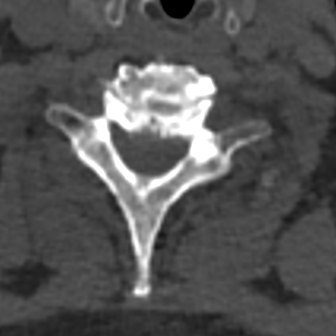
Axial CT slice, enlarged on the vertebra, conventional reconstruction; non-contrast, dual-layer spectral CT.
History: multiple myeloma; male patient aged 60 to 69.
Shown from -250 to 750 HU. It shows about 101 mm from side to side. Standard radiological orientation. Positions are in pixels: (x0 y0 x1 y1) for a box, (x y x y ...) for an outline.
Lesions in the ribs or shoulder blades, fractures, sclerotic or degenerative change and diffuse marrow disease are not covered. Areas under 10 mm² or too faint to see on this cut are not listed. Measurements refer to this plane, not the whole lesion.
Cervical spine.
Findings:
No focal lytic lesion is marked on this image.